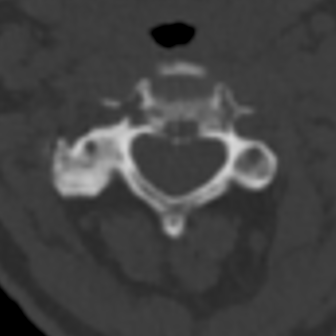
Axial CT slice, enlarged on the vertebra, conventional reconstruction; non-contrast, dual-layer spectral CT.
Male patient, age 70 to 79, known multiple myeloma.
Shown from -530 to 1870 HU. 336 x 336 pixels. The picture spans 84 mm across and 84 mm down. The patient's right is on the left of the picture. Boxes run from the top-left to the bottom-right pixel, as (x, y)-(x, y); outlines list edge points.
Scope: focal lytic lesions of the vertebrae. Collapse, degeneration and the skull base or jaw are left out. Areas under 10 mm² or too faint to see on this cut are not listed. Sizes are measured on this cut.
Cervical spine.
The vertebra's cross-section is at (50, 82)-(276, 237).
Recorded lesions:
7 x 5 mm osteolytic lesion, at (120, 98)-(143, 124). Osteolytic lesion, 6 x 4 mm, at (169, 121)-(193, 136).
In all, two osteolytic lesions on this image.